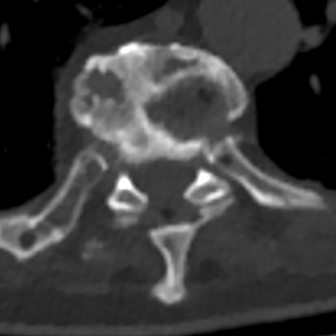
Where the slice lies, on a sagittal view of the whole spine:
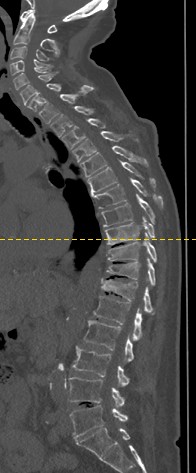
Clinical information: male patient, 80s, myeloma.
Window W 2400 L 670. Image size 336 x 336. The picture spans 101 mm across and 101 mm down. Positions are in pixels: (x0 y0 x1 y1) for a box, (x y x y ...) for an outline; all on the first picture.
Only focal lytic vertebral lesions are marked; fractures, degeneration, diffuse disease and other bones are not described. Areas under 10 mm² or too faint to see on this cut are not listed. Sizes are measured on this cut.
First image: spine CT, axial close-up, monoenergetic 40 keV image; unenhanced low-dose dual-energy scan.
The slice cuts parts of T9 and T10.
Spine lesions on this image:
[{"label": "lytic lesion", "size": "12 x 8 mm", "location": "(86 69 121 100)"},
{"label": "lytic lesion", "size": "7 x 4 mm", "location": "(164 59 186 71)"}]